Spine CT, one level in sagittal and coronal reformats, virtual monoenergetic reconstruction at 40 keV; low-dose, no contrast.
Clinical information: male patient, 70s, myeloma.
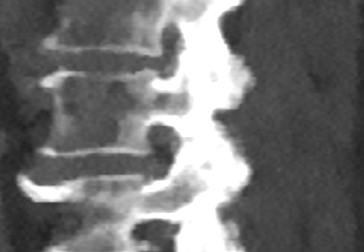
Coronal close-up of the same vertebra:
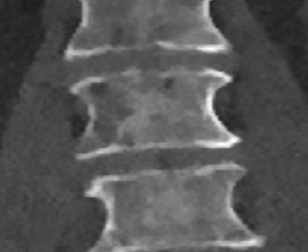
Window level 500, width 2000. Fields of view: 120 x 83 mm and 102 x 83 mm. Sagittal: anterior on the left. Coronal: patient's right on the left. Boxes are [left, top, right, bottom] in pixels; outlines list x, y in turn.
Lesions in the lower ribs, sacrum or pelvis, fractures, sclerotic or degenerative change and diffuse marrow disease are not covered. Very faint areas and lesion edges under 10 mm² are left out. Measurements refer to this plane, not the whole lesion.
Region: lumbar spine.
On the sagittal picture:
- Lytic lesion, 5 mm, at [64, 101, 76, 114].
- Lytic lesion, 18 mm, seen as 2 separate areas, of which the first was measured, outline [127, 97, 134, 101, 131, 108, 119, 109, 114, 114, 117, 123, 116, 139, 103, 145, 100, 144, 100, 118, 110, 106, 124, 102] and [108, 80, 125, 96].
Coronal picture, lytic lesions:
- Lytic lesion, 12 mm, seen as 2 separate areas, of which the first was measured, [94, 106, 117, 143] and [89, 83, 111, 98].